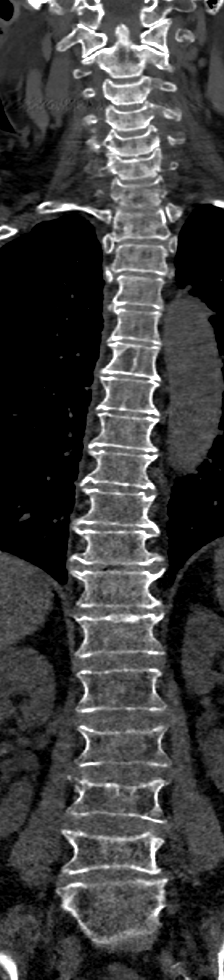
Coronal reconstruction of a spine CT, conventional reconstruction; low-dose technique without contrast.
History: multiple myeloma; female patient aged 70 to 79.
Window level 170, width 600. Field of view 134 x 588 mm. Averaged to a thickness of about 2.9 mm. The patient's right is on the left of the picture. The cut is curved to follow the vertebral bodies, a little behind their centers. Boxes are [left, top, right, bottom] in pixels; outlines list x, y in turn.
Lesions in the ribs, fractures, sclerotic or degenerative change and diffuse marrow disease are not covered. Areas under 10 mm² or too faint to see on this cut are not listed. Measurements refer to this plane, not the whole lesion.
The image shows C1 to L5.
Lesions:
15 x 9 mm focal lytic lesion, at [117, 48, 139, 62]. 6 x 3 mm focal lytic lesion, at [114, 139, 122, 146]. 7 x 4 mm focal lytic lesion, at [116, 223, 122, 233]. 6 x 3 mm focal lytic lesion, seen as 2 separate areas, of which the first was measured, [133, 326, 140, 333] and [142, 325, 150, 330]. Focal lytic lesion, 14 x 8 mm, at [121, 348, 134, 370]. 11 x 8 mm focal lytic lesion, at [98, 496, 112, 509]. 6 x 4 mm focal lytic lesion, at [92, 737, 100, 743]. 16 x 11 mm focal lytic lesion, at [135, 788, 153, 813]. 14 x 7 mm focal lytic lesion, at [129, 841, 149, 857]. Focal lytic lesion, 12 x 8 mm, at [78, 892, 91, 910].
Summary: ten focal lytic lesions.